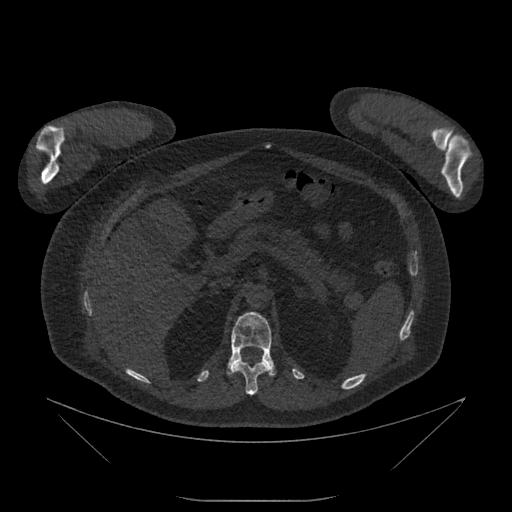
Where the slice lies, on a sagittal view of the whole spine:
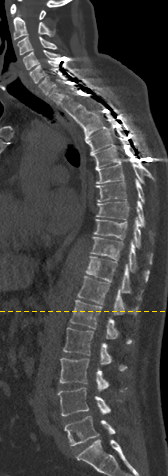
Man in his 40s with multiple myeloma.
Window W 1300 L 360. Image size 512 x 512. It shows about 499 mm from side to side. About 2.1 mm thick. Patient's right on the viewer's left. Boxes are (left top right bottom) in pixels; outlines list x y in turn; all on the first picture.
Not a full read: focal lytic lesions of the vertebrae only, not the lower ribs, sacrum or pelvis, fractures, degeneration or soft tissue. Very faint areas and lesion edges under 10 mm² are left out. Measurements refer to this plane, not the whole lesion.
First image: transverse CT image of the body, standard (polyenergetic) image; unenhanced low-dose dual-energy scan.
Levels in the slice: T12 and L1.
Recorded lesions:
| Finding | Size | Location |
|---|---|---|
| focal osteolytic lesion | 14 by 10 mm | (238 326 250 335) |